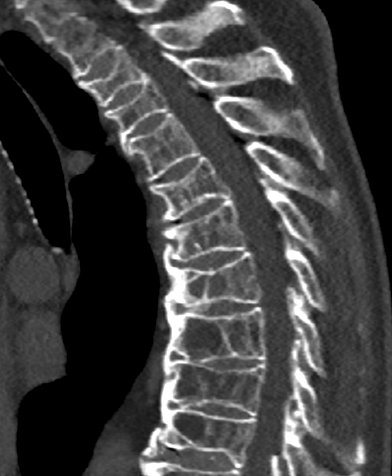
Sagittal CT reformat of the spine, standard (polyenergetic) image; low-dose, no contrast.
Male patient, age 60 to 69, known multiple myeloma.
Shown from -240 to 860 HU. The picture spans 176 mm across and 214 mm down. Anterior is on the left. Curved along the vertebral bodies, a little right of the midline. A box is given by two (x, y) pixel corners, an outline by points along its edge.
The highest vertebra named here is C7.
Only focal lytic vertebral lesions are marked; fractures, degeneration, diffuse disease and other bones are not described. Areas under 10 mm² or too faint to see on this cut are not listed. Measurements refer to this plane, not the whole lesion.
The image shows C7 to T11.
Lesions:
- 8 x 4 mm focal osteolytic lesion, at (42, 5)-(58, 16).
- 9 x 5 mm focal osteolytic lesion, at (66, 32)-(82, 48).
- 8 x 5 mm focal osteolytic lesion, at (122, 109)-(136, 125).
- 6 x 3 mm focal osteolytic lesion, in 2 parts (size of the first), (155, 97)-(162, 108) and (147, 85)-(155, 97).
- 7 x 5 mm focal osteolytic lesion, at (159, 146)-(171, 159).
- 6 x 3 mm focal osteolytic lesion, at (172, 199)-(180, 209).
- 6 x 3 mm focal osteolytic lesion, at (224, 208)-(231, 220).
- 11 x 8 mm focal osteolytic lesion, in 2 parts (size of the first), (209, 274)-(225, 296) and (189, 276)-(205, 296).
- 19 x 16 mm focal osteolytic lesion, in 3 parts (size of the first), (184, 320)-(221, 354), (229, 322)-(244, 348) and (248, 324)-(258, 347).
- 28 x 15 mm focal osteolytic lesion, in 2 parts (size of the first), (177, 365)-(237, 398) and (240, 376)-(256, 402).
- 22 x 12 mm focal osteolytic lesion, in 2 parts (size of the first), outline (181, 414) (200, 416) (206, 425) (204, 428) (205, 437) (214, 436) (217, 433) (215, 424) (216, 422) (221, 422) (219, 435) (214, 440) (214, 446) (209, 446) (203, 441) (196, 441) (183, 434) (174, 424) and (225, 424)-(236, 446).
- Partly shown focal osteolytic lesion, at (165, 472)-(180, 475).